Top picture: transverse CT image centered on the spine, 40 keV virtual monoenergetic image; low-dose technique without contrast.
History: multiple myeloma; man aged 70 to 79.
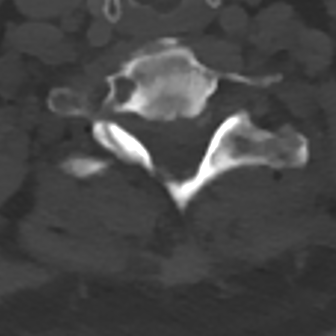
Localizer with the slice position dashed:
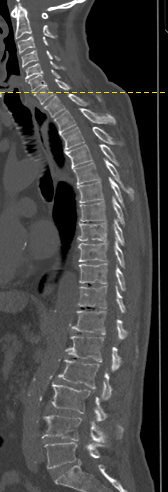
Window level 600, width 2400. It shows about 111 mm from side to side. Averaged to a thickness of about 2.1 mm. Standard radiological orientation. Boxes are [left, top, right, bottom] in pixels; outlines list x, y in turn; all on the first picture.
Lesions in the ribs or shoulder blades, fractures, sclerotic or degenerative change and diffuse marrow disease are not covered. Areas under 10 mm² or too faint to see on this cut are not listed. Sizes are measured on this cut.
The slice cuts parts of C7 and T1.
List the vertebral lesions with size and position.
8 x 6 mm focal lytic lesion, at [117, 79, 135, 102].
Total: one focal lytic lesion.